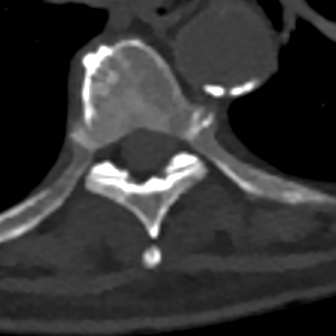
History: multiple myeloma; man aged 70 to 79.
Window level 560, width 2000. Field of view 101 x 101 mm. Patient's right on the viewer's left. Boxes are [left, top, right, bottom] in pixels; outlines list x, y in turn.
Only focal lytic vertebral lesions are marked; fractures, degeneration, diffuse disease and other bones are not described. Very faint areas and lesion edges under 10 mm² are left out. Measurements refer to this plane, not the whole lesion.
Axial CT of the spine, zoomed in, 40 keV virtual monoenergetic image; non-contrast, dual-layer spectral CT.
Thoracic spine.
Vertebra: [82, 37, 205, 238].
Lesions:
No focal lytic lesion is marked on this image.